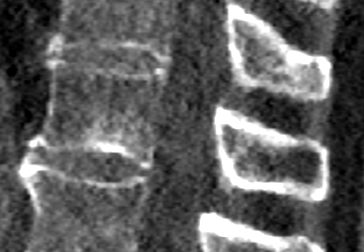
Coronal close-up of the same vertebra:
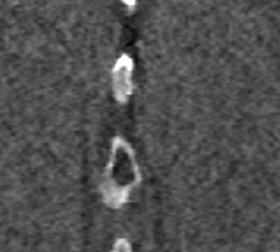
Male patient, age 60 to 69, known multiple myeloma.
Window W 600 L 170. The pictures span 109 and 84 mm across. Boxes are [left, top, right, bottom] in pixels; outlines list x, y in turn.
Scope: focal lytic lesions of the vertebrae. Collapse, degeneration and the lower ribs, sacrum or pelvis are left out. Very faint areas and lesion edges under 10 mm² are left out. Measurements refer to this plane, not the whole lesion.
Two enlarged CT reformats of a vertebra, sagittal then coronal, conventional image; non-contrast, dual-layer spectral CT.
Thoracic and lumbar spine.
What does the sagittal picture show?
6 x 3 mm lytic lesion, at [53, 111, 65, 129].
12 x 9 mm lytic lesion, outline [301, 150, 313, 153, 319, 160, 316, 173, 309, 181, 301, 181, 291, 174, 283, 173, 280, 167, 290, 154]; mean about -20 HU.
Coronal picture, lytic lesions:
- 10 x 5 mm lytic lesion, outline [120, 151, 127, 155, 127, 167, 130, 171, 130, 179, 124, 184, 117, 182, 113, 177, 113, 167].
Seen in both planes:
The lesion at [280, 150, 319, 181] (sagittal) is the one at [113, 151, 130, 184] (coronal): 12 mm front to back, 5 mm side to side, 10 mm tall.